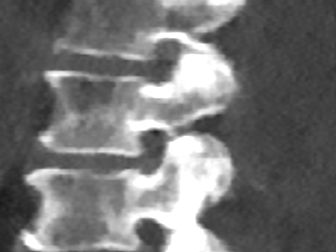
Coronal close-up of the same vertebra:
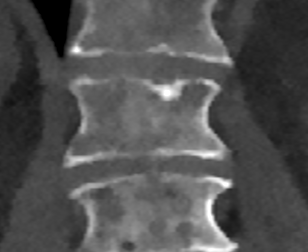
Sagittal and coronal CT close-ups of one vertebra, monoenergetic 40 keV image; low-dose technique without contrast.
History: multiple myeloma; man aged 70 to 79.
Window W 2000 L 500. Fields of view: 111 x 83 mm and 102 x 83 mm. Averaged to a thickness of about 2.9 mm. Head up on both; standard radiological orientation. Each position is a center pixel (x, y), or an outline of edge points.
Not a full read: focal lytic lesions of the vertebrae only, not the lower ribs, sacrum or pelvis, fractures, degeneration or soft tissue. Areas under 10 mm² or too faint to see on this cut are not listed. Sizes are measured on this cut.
Thoracic and lumbar spine.
Centered on L1. Neighbors in view: T12 and L2.
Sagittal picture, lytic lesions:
8 x 5 mm lytic lesion, at center (180, 22). Lytic lesion, 12 x 5 mm, at center (97, 88).
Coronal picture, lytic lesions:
7 x 4 mm lytic lesion, at center (102, 193).